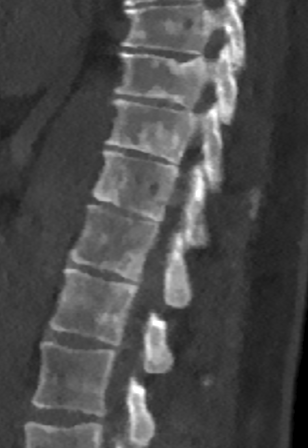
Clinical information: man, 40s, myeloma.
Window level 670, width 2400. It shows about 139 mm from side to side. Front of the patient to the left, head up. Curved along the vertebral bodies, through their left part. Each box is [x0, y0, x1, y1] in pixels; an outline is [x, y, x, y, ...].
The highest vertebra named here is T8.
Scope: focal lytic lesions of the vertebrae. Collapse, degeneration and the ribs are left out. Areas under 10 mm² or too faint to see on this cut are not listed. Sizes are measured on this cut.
Sagittal reconstruction of a spine CT, monoenergetic 40 keV image; low-dose, no contrast.
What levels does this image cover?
Levels shown: T8 to L3.
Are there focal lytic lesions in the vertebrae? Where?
- Osteolytic lesion, 5 x 4 mm, at [183, 18, 192, 29].
- Osteolytic lesion, 6 x 4 mm, at [150, 183, 158, 194].